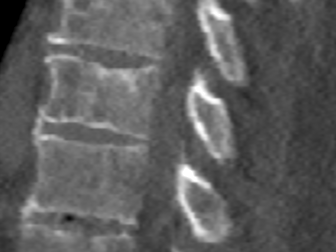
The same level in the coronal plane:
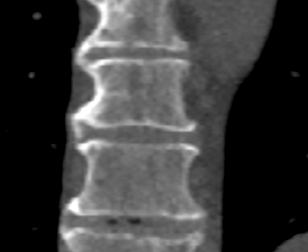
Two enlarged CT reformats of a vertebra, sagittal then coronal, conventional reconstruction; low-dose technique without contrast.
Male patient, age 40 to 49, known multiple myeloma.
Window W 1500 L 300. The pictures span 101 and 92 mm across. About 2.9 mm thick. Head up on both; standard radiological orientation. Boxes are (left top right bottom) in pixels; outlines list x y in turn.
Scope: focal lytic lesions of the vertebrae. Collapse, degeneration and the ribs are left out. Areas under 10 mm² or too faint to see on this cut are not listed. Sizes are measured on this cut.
Thoracic spine.
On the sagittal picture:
| Finding | Size | Location |
|---|---|---|
| focal osteolytic lesion | 0.4 x 0.4 cm | (68 17 82 30) |
| focal osteolytic lesion | partly visible | (75 0 89 9) |
| focal osteolytic lesion | 0.4 x 0.3 cm | (152 10 164 20) |
| focal osteolytic lesion | 0.8 x 0.6 cm | (61 64 79 91) |
| focal osteolytic lesion | 0.7 x 0.5 cm | (61 96 76 117) |
| focal osteolytic lesion | 1.0 x 0.5 cm | (110 167 139 187) |
| focal osteolytic lesion | partly visible | (24 233 46 251) |
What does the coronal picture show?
| Finding | Size | Location |
|---|---|---|
| focal osteolytic lesion | 0.5 x 0.4 cm | (134 18 146 34) |
| focal osteolytic lesion | 0.7 x 0.4 cm | (126 100 143 120) |
| focal osteolytic lesion | 0.8 x 0.5 cm | (127 67 142 94) |
| focal osteolytic lesion | 0.8 x 0.5 cm | (166 149 181 171) |
| focal osteolytic lesion | partly visible | (87 238 141 251) |
| focal osteolytic lesion | partly visible | (170 242 187 251) |
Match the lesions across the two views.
Sagittal (68 17 82 30) matches coronal (134 18 146 34); AP 4 mm, transverse 4 mm, craniocaudal 5 mm.
The lesion at (61 64 79 91) (sagittal) is the one at (127 67 142 94) (coronal): 6 mm front to back, 5 mm side to side, 8 mm tall.
Sagittal (61 96 76 117) matches coronal (126 100 143 120); AP 5 mm, transverse 5 mm, craniocaudal 6 mm.